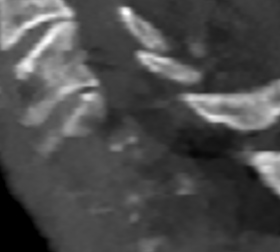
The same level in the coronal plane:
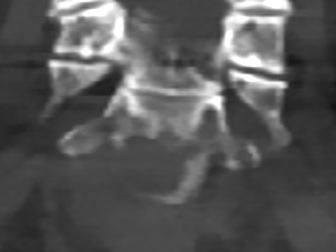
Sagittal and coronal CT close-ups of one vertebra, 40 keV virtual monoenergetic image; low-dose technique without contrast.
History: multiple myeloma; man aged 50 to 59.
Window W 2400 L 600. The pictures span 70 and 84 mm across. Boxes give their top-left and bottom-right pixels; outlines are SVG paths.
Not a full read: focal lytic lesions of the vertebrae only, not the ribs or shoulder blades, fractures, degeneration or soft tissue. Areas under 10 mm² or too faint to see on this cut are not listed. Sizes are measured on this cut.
The pictures show the cervical and thoracic spine.
The pictures are centered on C6. Also in view: C4, C5, C7 and T1.
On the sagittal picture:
Lytic lesion, 5 x 3 mm, at x1=29 y1=77 x2=44 y2=96. Lytic lesion, partly visible, outline M109 108L137 116L148 137L198 159L211 181L240 196L236 228L226 239L241 246L157 251L165 237L153 234L139 237L133 251H105L72 228L65 217L79 198L56 182L53 150L66 137L88 135L80 121Z.
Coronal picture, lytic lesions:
47 x 23 mm lytic lesion, outline M208 110L216 112L220 146L187 160L177 187L146 201L165 219L161 230L121 237L108 248H87L103 239L78 222L80 197L95 186L93 169L109 163L107 152L124 150V140L134 134L155 139L168 132L197 141L202 114Z.